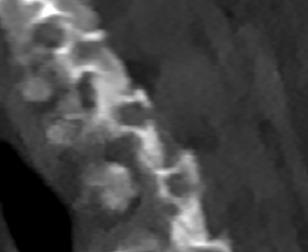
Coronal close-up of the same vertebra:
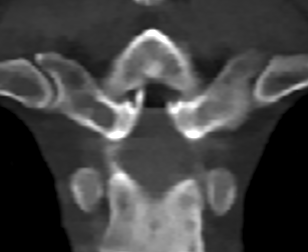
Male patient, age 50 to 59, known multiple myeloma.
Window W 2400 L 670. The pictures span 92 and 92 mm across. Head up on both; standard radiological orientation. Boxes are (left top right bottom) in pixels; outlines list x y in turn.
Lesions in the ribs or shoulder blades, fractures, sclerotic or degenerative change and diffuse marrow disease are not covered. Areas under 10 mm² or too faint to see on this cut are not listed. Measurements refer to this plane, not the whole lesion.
Spine CT, one level in sagittal and coronal reformats, 40 keV virtual monoenergetic image; low-dose, no contrast.
The pictures show the cervical and thoracic spine.
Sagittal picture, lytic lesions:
[{"label": "osteolytic lesion", "size": "7 x 5 mm", "location": "outline (134 105 139 106 143 117 139 122 123 121 121 111)"},
{"label": "osteolytic lesion", "size": "6 x 5 mm", "location": "(167 176 185 194)"}]
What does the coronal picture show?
[{"label": "osteolytic lesion", "size": "7 x 4 mm", "location": "(94 104 112 125)"}]
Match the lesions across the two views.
Sagittal (121 105 143 122) matches coronal (94 104 112 125); AP 7 mm, transverse 6 mm, craniocaudal 6 mm.